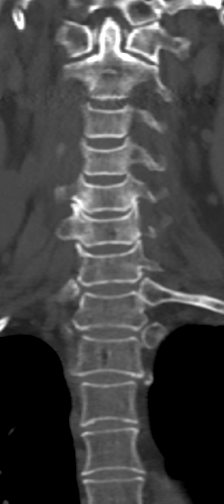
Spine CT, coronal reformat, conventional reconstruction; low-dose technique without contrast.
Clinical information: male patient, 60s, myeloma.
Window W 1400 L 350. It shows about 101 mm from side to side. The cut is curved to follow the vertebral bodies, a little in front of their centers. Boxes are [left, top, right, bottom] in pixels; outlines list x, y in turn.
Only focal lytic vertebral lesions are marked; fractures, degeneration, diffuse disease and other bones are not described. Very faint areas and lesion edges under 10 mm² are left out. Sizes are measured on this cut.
Vertebrae in view: C1 to T5.
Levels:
C1: [56, 21, 190, 62]; C2: [63, 17, 170, 99]; C3: [81, 103, 163, 138]; C4: [58, 139, 164, 175]; C5: [56, 173, 165, 213]; C6: [56, 205, 168, 246]; C7: [75, 241, 159, 286]; T1: [73, 291, 147, 331]; T2: [73, 336, 143, 377]; T3: [79, 381, 138, 426]; T4: [81, 428, 143, 474]; T5: [83, 477, 143, 503]
Findings:
| Finding | Size | Location |
|---|---|---|
| lytic lesion | 6 by 3 mm | [112, 65, 121, 75] |
| lytic lesion | 7 by 4 mm | [84, 270, 95, 280] |
| lytic lesion | 6 by 4 mm | [125, 296, 136, 307] |
| lytic lesion | 7 by 2 mm | [101, 349, 106, 363] |